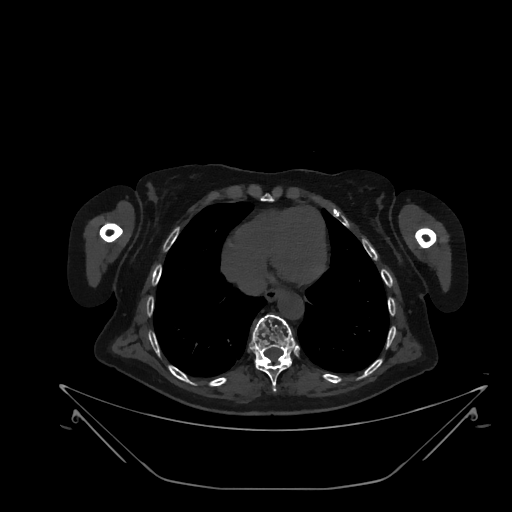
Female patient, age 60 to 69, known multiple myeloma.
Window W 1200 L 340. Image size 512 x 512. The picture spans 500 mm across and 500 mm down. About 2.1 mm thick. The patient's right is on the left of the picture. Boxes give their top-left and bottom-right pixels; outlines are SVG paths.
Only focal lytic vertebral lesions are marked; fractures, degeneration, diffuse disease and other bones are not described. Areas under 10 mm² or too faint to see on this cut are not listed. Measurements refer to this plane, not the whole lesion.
Transverse CT image of the body, virtual monoenergetic reconstruction at 40 keV; unenhanced low-dose dual-energy scan.
Thoracic spine.
Vertebra: x1=250 y1=315 x2=294 y2=362.
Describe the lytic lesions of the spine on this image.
19 x 10 mm focal lytic lesion, seen as 4 separate areas, of which the first was measured, x1=258 y1=328 x2=273 y2=343, x1=272 y1=319 x2=282 y2=326, x1=265 y1=318 x2=272 y2=331 and x1=282 y1=328 x2=287 y2=336.
Total: one focal lytic lesion.